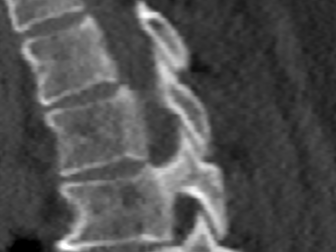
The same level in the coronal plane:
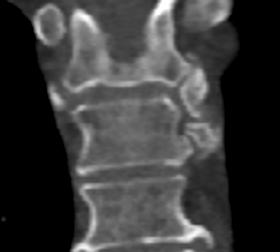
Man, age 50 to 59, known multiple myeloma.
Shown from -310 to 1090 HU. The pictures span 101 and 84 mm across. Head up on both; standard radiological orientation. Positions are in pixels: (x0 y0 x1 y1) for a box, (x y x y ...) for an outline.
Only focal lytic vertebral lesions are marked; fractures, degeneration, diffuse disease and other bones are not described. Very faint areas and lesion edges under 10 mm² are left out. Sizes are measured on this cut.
Sagittal and coronal CT close-ups of one vertebra, conventional reconstruction; low-dose technique without contrast.
The pictures show the thoracic spine.
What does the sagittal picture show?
7 x 5 mm osteolytic lesion, at (74 121 96 137). Osteolytic lesion, 7 x 5 mm, at (120 186 138 207).
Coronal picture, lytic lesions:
7 x 4 mm osteolytic lesion, at (80 111 99 127). 5 x 4 mm osteolytic lesion, at (149 219 163 231).
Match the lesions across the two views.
The lesion at (74 121 96 137) (sagittal) is the one at (80 111 99 127) (coronal): 7 mm front to back, 6 mm side to side, 5 mm tall.